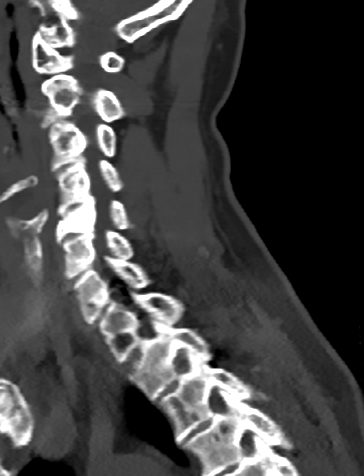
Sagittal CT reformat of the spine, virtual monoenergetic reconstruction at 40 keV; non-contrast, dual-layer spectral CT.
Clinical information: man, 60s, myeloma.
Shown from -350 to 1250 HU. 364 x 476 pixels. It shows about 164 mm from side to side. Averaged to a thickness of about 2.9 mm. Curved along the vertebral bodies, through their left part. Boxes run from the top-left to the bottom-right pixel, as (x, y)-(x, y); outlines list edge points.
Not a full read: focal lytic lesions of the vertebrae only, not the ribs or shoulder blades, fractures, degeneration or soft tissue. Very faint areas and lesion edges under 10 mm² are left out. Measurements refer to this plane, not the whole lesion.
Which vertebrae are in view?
The image shows C1 to T5.
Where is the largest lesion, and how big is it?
1.4 x 0.5 cm focal osteolytic lesion, in 2 parts (size of the first), (170, 398)-(186, 425) and (181, 389)-(192, 399).
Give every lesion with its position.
- 0.7 x 0.5 cm focal osteolytic lesion, at (55, 90)-(70, 101).
- 0.6 x 0.4 cm focal osteolytic lesion, at (59, 137)-(68, 147).
- 0.9 x 0.7 cm focal osteolytic lesion, at (115, 333)-(132, 349).
- 1.4 x 0.5 cm focal osteolytic lesion, in 2 parts (size of the first), (170, 398)-(186, 425) and (181, 389)-(192, 399).